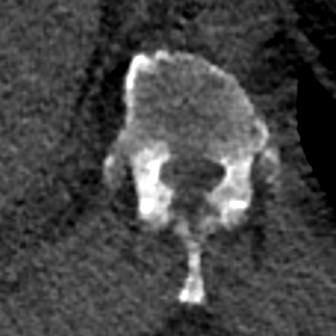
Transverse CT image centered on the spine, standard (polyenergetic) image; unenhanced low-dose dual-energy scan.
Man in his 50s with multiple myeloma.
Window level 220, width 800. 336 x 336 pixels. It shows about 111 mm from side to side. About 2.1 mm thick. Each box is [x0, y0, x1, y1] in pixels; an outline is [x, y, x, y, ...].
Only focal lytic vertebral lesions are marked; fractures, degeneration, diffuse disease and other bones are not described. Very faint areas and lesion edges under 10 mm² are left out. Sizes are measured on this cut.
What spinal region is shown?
Region: thoracic spine.
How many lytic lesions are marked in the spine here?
No focal lytic lesion is marked on this image.